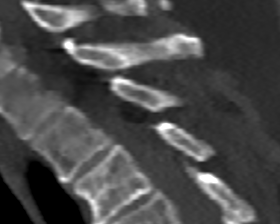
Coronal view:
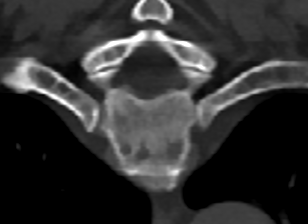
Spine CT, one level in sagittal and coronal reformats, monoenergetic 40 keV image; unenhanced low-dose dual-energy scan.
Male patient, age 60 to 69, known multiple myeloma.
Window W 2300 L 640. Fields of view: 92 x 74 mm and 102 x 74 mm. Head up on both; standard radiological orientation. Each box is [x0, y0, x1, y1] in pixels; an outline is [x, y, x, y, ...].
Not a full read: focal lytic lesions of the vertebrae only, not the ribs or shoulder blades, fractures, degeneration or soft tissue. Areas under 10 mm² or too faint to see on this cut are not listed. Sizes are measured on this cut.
Region: cervical and thoracic spine.
Centered on T2. Neighbors in view: C7, T1, T3 and T4.
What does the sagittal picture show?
0.9 x 0.4 cm focal lytic lesion, at [53, 151, 74, 171]. 0.4 x 0.3 cm focal lytic lesion, at [130, 178, 140, 188].
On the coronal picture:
Focal lytic lesion, 0.6 x 0.4 cm, in 2 parts (size of the first), [134, 147, 148, 164] and [120, 144, 130, 154]. Focal lytic lesion, 0.6 x 0.4 cm, at [167, 143, 181, 158].